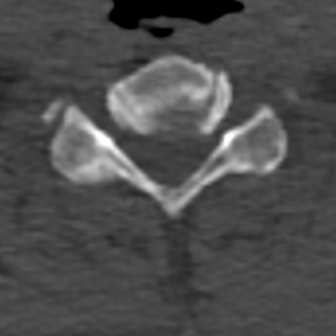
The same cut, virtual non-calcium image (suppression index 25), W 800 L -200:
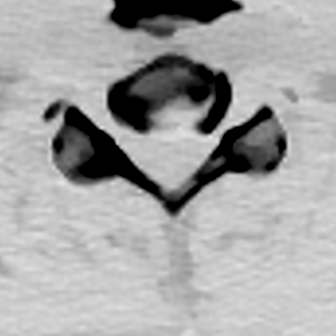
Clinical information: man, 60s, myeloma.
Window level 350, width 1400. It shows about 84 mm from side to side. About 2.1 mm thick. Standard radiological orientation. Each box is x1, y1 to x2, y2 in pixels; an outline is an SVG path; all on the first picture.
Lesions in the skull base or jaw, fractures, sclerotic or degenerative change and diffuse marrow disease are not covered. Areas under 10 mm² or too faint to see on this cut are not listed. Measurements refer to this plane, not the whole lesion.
First image: axial CT slice, enlarged on the vertebra, conventional reconstruction; low-dose technique without contrast.
Cervical spine.
The slice cuts parts of C4 and C5.
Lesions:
No focal lytic lesion is marked on this image.